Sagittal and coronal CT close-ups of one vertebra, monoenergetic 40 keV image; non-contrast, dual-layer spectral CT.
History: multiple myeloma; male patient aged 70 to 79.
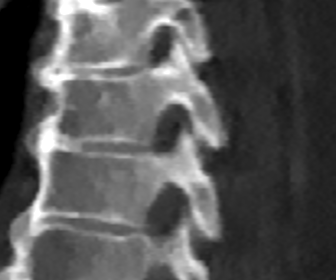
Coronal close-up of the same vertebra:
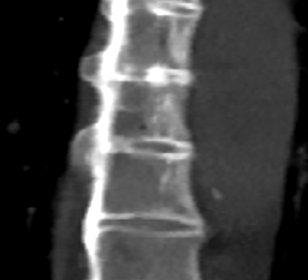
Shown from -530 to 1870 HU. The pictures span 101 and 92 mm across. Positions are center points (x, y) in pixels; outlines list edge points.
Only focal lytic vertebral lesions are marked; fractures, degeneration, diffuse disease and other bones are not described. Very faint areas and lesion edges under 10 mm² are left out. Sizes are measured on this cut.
The pictures show the thoracic spine.
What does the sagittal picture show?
[{"label": "lytic lesion", "size": "8 x 6 mm", "location": "outline (68, 110) (74, 111) (77, 115) (77, 135) (64, 133) (59, 128)"},
{"label": "lytic lesion", "size": "partly visible", "location": "outline (55, 230) (61, 230) (65, 240) (73, 245) (74, 258) (68, 262) (68, 275) (65, 279) (33, 279) (33, 250) (42, 235) (49, 235)"}]
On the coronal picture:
[{"label": "lytic lesion", "size": "10 x 8 mm", "location": "outline (120, 111) (140, 112) (139, 116) (143, 119) (146, 130) (133, 130) (128, 136) (116, 134) (114, 121)"},
{"label": "lytic lesion", "size": "8 x 5 mm", "location": "center (124, 250)"}]
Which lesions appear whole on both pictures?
Sagittal center (69, 122) matches coronal center (130, 123); AP 6 mm, transverse 10 mm, craniocaudal 8 mm.